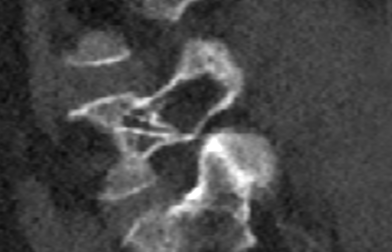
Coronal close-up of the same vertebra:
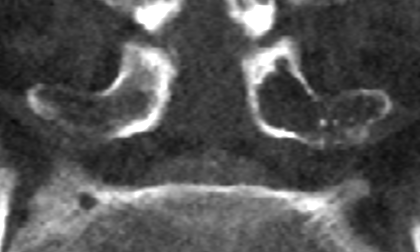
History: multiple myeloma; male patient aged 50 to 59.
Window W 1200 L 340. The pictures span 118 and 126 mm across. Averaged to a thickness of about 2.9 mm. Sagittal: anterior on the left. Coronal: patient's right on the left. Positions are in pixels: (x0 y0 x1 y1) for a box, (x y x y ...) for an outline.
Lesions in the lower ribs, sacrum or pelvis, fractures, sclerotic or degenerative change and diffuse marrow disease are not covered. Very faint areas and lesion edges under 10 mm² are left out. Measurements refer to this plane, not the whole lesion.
Spine CT, one level in sagittal and coronal reformats, conventional image; non-contrast, dual-layer spectral CT.
Lumbar spine.
Centered on L5. Also in view: L4.
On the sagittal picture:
20 x 11 mm focal lytic lesion, at (161 76 221 132).
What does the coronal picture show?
- 20 x 15 mm focal lytic lesion, at (262 72 323 131).
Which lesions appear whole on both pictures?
The lesion at (161 76 221 132) (sagittal) is the one at (262 72 323 131) (coronal): 18 mm front to back, 18 mm side to side, 18 mm tall.